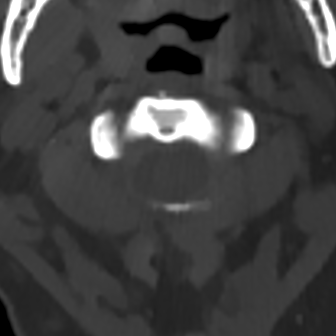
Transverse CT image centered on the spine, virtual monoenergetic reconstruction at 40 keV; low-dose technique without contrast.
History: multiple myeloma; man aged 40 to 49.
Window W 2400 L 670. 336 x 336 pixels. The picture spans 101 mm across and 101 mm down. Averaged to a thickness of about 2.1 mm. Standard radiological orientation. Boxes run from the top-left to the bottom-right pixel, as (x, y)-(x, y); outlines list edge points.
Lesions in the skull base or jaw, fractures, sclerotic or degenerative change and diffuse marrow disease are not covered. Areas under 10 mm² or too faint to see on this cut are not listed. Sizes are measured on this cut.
The slice cuts parts of C1 and C2.
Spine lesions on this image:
No lytic lesion is recorded on this cut.